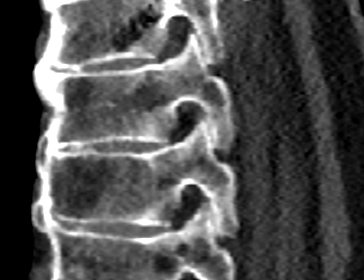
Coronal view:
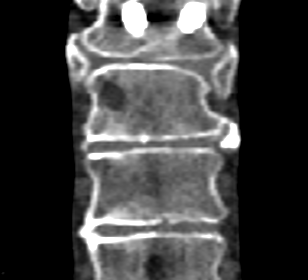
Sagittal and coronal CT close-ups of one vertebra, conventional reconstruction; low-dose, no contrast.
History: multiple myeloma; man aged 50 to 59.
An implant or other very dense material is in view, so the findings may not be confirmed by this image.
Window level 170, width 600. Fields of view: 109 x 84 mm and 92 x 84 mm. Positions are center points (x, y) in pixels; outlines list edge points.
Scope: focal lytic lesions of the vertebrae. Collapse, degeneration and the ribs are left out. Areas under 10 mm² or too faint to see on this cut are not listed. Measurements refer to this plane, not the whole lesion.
Thoracic spine.
Centered on T7. Neighbors in view: T6, T8 and T9.
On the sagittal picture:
- 1.6 x 0.8 cm lytic lesion, at center (78, 103).
- 2.0 x 1.0 cm lytic lesion, outline (149, 77) (153, 82) (159, 81) (163, 88) (168, 89) (168, 101) (164, 105) (153, 107) (150, 111) (129, 110) (120, 121) (111, 120) (108, 115) (114, 104) (109, 99) (124, 94) (131, 95) (146, 84).
- 1.9 x 1.5 cm lytic lesion, at center (80, 185).
- 1.7 x 0.6 cm lytic lesion, outline (201, 155) (206, 159) (205, 165) (195, 166) (167, 188) (158, 188) (157, 178) (168, 174) (175, 175) (171, 163) (195, 160).
- 1.2 x 0.7 cm lytic lesion, outline (65, 244) (70, 245) (72, 256) (81, 251) (85, 257) (94, 258) (95, 267) (84, 267) (78, 263) (71, 264) (66, 269) (61, 267) (61, 246).
- 0.6 x 0.6 cm lytic lesion, at center (164, 263).
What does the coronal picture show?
- 1.3 x 0.7 cm lytic lesion, at center (111, 93).
- 0.8 x 0.6 cm lytic lesion, at center (152, 183).
- Partly shown lytic lesion, at center (158, 266).
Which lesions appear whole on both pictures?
The lesion at center (138, 99) (sagittal) is the one at center (111, 93) (coronal): 18 mm front to back, 9 mm side to side, 13 mm tall.